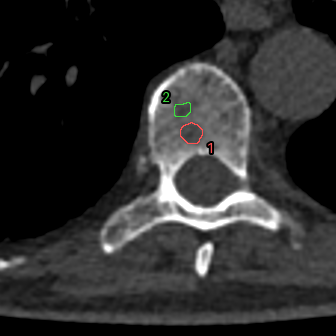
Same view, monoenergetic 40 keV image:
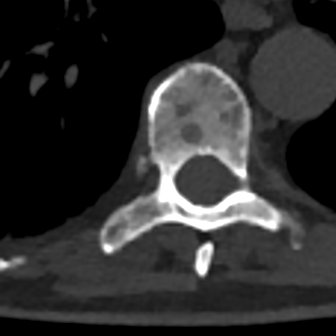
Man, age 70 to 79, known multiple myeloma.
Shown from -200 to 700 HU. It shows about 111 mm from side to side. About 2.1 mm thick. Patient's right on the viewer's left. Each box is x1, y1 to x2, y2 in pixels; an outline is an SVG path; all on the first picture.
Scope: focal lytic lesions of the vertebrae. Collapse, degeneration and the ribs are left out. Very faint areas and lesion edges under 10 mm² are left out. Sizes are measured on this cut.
Top picture: spine CT, axial close-up, conventional image; unenhanced low-dose dual-energy scan.
The slice lies in the thoracic spine.
The vertebra's cross-section is at x1=101 y1=63 x2=298 y2=252.
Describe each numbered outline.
1. Osteolytic lesion, 7 x 6 mm, at x1=181 y1=123 x2=201 y2=142.
2. Osteolytic lesion, 6 x 4 mm, at x1=175 y1=103 x2=189 y2=115.